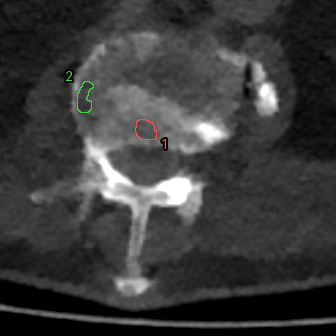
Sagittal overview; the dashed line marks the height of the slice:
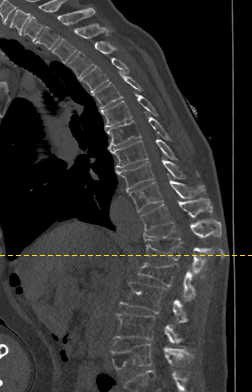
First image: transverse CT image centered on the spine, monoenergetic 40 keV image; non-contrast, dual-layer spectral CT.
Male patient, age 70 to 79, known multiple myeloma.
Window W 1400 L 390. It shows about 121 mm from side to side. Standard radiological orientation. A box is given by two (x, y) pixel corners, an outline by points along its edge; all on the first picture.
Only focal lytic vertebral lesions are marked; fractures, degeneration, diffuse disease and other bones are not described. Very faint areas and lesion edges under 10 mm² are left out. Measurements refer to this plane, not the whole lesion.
This is L1.
Vertebra: (32, 31)-(275, 293).
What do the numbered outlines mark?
1. 9 mm focal lytic lesion, at (136, 120)-(155, 138).
2. 11 mm focal lytic lesion, at (78, 82)-(92, 111).